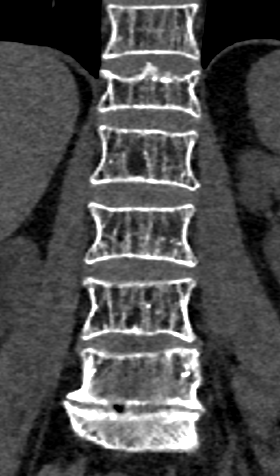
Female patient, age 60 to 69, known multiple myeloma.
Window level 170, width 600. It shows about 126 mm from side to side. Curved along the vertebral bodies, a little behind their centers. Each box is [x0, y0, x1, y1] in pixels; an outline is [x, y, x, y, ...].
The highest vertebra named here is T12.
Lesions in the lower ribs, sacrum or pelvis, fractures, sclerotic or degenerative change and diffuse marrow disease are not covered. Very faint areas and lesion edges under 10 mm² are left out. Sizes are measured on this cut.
Coronal reconstruction of a spine CT, conventional image; non-contrast, dual-layer spectral CT.
Levels shown: T12 to L5.
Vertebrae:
T12: [103, 4, 200, 59]
L1: [99, 67, 200, 116]
L2: [90, 125, 199, 189]
L3: [86, 203, 195, 266]
L4: [81, 278, 195, 340]
L5: [68, 349, 202, 409]
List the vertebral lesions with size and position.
17 x 9 mm lytic lesion, seen as 3 separate areas, of which the first was measured, outline [138, 11, 143, 11, 145, 24, 142, 29, 152, 38, 148, 41, 141, 42, 136, 48, 134, 46, 136, 40, 133, 35, 133, 27, 136, 22], [118, 13, 128, 40] and [177, 9, 184, 25]. Lytic lesion, 11 x 6 mm, seen as 3 separate areas, of which the first was measured, [113, 80, 127, 102], [151, 84, 165, 103] and [133, 86, 139, 98]. Lytic lesion, 21 x 10 mm, seen as 4 separate areas, of which the first was measured, [123, 134, 147, 174], outline [168, 138, 171, 139, 172, 144, 176, 148, 184, 147, 186, 149, 183, 159, 178, 162, 177, 168, 180, 171, 173, 179, 170, 178, 172, 167, 166, 164, 170, 159, 164, 150, 161, 151, 161, 175, 158, 177, 155, 173, 157, 144, 164, 145], [107, 132, 117, 156] and [106, 162, 117, 175]. Lytic lesion, 19 x 13 mm, seen as 3 separate areas, of which the first was measured, [151, 212, 180, 252], [101, 212, 126, 249] and [131, 237, 137, 252]. Lytic lesion, 12 x 8 mm, seen as 7 separate areas, of which the first was measured, [90, 302, 109, 328], [161, 285, 178, 327], [125, 305, 141, 327], [94, 286, 103, 302], [175, 310, 182, 331], [144, 287, 153, 300] and [112, 287, 119, 300]. 8 x 4 mm lytic lesion, at [97, 360, 111, 371]. Lytic lesion, 11 x 5 mm, at [172, 356, 182, 379].
Summary: seven lytic lesions. The largest measures 21 x 10 mm.